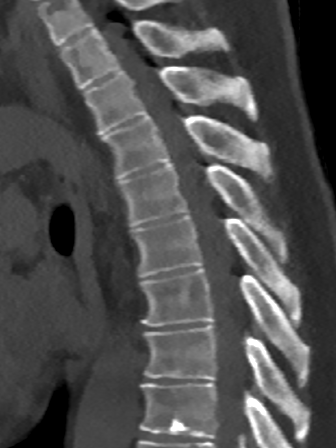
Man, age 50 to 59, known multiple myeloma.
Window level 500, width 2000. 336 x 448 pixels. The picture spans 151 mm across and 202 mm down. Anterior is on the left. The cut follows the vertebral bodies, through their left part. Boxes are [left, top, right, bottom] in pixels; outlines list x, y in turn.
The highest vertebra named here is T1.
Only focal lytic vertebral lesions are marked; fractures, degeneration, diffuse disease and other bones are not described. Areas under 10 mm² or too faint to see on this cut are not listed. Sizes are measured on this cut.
Spine CT, sagittal reformat, virtual monoenergetic reconstruction at 40 keV; low-dose, no contrast.
Vertebrae in view: T1 to T10.
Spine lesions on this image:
Partly shown focal osteolytic lesion, at [43, 0, 65, 14].
11 by 6 mm focal osteolytic lesion, at [204, 135, 226, 147].
9 by 5 mm focal osteolytic lesion, at [190, 282, 200, 300].